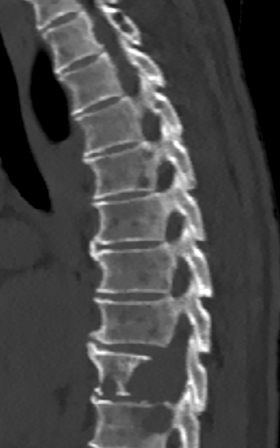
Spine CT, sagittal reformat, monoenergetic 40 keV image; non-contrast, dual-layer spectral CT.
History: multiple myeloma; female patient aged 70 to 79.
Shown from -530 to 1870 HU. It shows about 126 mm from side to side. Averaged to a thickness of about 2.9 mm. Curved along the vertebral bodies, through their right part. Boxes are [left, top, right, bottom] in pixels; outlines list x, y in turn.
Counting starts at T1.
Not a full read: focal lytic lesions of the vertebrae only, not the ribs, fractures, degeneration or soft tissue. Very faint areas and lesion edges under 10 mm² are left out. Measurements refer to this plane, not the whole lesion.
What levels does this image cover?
Vertebrae in view: T1 to T10.
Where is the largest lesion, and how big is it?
Osteolytic lesion, 32 mm, seen as 2 separate areas, of which the first was measured, outline [155, 355, 183, 355, 186, 375, 184, 379, 182, 381, 156, 380, 149, 383, 145, 388, 146, 391, 142, 393, 128, 391, 125, 384, 130, 377, 115, 373, 130, 373, 141, 362, 151, 361] and [101, 373, 115, 397].
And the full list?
- Osteolytic lesion, 9 mm, at [114, 13, 128, 30].
- Osteolytic lesion, 6 mm, at [138, 174, 148, 186].
- Osteolytic lesion, 6 mm, at [109, 217, 118, 227].
- Osteolytic lesion, 6 mm, at [118, 310, 126, 322].
- Osteolytic lesion, 6 mm, at [149, 325, 158, 334].
- Osteolytic lesion, 32 mm, seen as 2 separate areas, of which the first was measured, outline [155, 355, 183, 355, 186, 375, 184, 379, 182, 381, 156, 380, 149, 383, 145, 388, 146, 391, 142, 393, 128, 391, 125, 384, 130, 377, 115, 373, 130, 373, 141, 362, 151, 361] and [101, 373, 115, 397].
- Osteolytic lesion, 18 mm, at [131, 406, 169, 437].